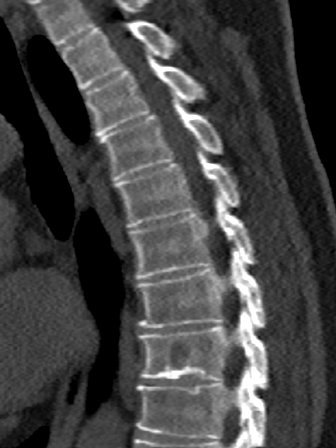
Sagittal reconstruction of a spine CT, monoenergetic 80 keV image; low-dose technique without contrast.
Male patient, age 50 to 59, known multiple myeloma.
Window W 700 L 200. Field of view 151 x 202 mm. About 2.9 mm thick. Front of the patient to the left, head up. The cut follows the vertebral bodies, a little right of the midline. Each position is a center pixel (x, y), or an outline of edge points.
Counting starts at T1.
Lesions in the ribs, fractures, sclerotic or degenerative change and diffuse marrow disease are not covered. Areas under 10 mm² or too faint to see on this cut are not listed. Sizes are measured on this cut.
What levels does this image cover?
Levels shown: T1 to T10.
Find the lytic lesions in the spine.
Osteolytic lesion, partly visible, at center (56, 6).
Osteolytic lesion, 13 x 8 mm, at center (179, 353).